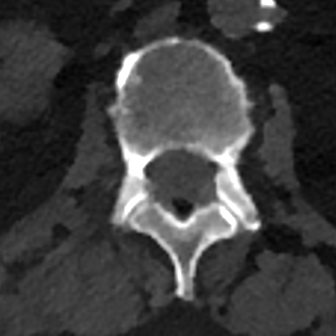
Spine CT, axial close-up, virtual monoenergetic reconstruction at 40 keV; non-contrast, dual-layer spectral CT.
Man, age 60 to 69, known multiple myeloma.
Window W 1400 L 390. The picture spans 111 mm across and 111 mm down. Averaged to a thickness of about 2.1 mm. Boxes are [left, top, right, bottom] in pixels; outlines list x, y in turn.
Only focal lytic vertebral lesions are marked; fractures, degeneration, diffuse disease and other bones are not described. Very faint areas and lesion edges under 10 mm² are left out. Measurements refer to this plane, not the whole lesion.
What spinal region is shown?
Region: lumbar spine.
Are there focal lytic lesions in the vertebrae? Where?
No focal lytic lesion is marked on this image.